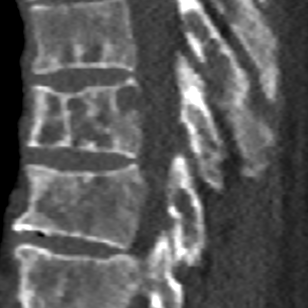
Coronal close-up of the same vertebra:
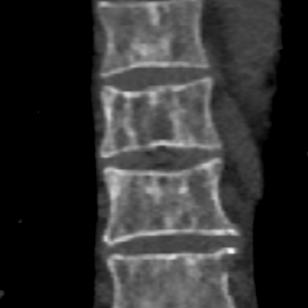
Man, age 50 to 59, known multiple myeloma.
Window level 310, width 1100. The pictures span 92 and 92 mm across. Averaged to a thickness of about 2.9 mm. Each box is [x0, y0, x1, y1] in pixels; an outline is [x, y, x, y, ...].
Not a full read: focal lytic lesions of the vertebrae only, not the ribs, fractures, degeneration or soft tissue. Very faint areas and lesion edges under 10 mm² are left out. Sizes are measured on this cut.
Two enlarged CT reformats of a vertebra, sagittal then coronal, conventional image; low-dose, no contrast.
Region: thoracic spine.
The pictures are centered on T8. Neighbors in view: T6, T7, T9 and T10.
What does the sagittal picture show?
[{"label": "focal lytic lesion", "size": "5 mm", "location": "[61, 45, 73, 61]"},
{"label": "focal lytic lesion", "size": "6 mm", "location": "[84, 45, 100, 61]"},
{"label": "focal lytic lesion", "size": "18 mm", "location": "in 3 parts (size of the first), outline [73, 98, 82, 99, 86, 106, 86, 111, 79, 121, 89, 123, 95, 131, 108, 135, 107, 145, 98, 145, 92, 139, 83, 140, 78, 145, 74, 144, 80, 123, 71, 121, 67, 103], outline [54, 120, 63, 124, 59, 139, 53, 143, 42, 143, 41, 130] and [48, 98, 60, 113]", "density": "about 90 HU inside"},
{"label": "focal lytic lesion", "size": "6 mm", "location": "[97, 106, 109, 125]"},
{"label": "focal lytic lesion", "size": "8 mm", "location": "outline [125, 86, 134, 87, 140, 94, 141, 104, 137, 109, 120, 109, 116, 94]", "density": "about 70 HU inside"},
{"label": "focal lytic lesion", "size": "11 mm", "location": "in 2 parts (size of the first), outline [48, 191, 50, 194, 47, 202, 63, 214, 65, 223, 46, 216, 38, 208, 41, 196] and [81, 214, 92, 231]"},
{"label": "focal lytic lesion", "size": "8 mm", "location": "in 2 parts (size of the first), outline [45, 264, 52, 266, 56, 271, 56, 283, 46, 291, 39, 289, 38, 284, 30, 277, 32, 274, 39, 276, 41, 267] and [61, 291, 73, 307]", "density": "about 110 HU inside"}]
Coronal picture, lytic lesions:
[{"label": "focal lytic lesion", "size": "5 mm", "location": "[172, 42, 184, 57]"},
{"label": "focal lytic lesion", "size": "16 mm", "location": "in 2 parts (size of the first), outline [134, 98, 144, 98, 148, 104, 162, 106, 165, 109, 165, 115, 171, 122, 171, 138, 150, 139, 145, 144, 138, 143, 137, 132, 130, 123, 129, 116, 133, 111, 130, 103] and [114, 96, 124, 112]", "density": "about 90 HU inside"},
{"label": "focal lytic lesion", "size": "5 mm", "location": "[114, 130, 126, 146]"},
{"label": "focal lytic lesion", "size": "9 mm", "location": "[179, 92, 204, 112]"},
{"label": "focal lytic lesion", "size": "9 mm", "location": "outline [192, 174, 204, 175, 203, 186, 207, 193, 204, 202, 199, 203, 195, 200, 189, 186, 189, 177]"},
{"label": "focal lytic lesion", "size": "10 mm", "location": "outline [228, 254, 233, 257, 229, 270, 202, 269, 205, 260, 217, 262]"}]
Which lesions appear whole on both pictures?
The lesion at [97, 106, 109, 125] (sagittal) is the one at [114, 130, 126, 146] (coronal): 4 mm front to back, 4 mm side to side, 6 mm tall.